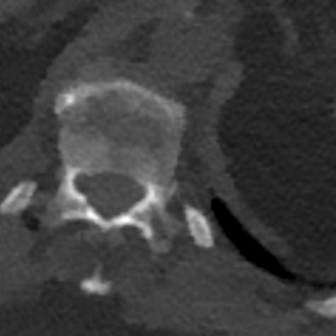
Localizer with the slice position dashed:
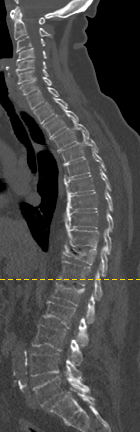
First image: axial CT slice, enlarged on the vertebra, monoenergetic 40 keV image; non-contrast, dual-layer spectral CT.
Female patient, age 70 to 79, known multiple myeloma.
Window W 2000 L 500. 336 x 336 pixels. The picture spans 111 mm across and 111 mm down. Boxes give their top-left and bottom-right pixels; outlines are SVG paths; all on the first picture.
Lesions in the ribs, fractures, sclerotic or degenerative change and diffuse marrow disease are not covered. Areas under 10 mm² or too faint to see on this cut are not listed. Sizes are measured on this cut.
The slice passes through T12.
Recorded lesions:
No lytic lesion is recorded on this cut.